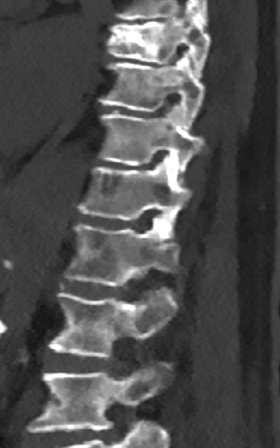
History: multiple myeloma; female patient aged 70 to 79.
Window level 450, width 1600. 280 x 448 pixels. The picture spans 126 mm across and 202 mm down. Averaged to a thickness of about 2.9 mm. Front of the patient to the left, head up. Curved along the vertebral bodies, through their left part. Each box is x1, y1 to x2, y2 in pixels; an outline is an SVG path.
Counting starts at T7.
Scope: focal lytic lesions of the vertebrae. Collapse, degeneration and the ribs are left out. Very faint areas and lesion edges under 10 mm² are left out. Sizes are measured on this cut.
Sagittal reconstruction of a spine CT, monoenergetic 40 keV image; unenhanced low-dose dual-energy scan.
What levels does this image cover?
Levels shown: T7 to L3.
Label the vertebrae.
T7: x1=120 y1=0 x2=206 y2=22
T8: x1=107 y1=0 x2=210 y2=75
T9: x1=100 y1=53 x2=204 y2=128
T10: x1=101 y1=106 x2=204 y2=182
T11: x1=78 y1=157 x2=189 y2=238
T12: x1=64 y1=217 x2=178 y2=285
L1: x1=49 y1=288 x2=176 y2=356
L2: x1=28 y1=365 x2=169 y2=430
L3: x1=68 y1=423 x2=167 y2=447
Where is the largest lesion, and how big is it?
11 x 8 mm focal osteolytic lesion, at x1=151 y1=182 x2=169 y2=202.
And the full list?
- 5 x 3 mm focal osteolytic lesion, at x1=159 y1=48 x2=167 y2=58.
- 6 x 3 mm focal osteolytic lesion, at x1=190 y1=30 x2=197 y2=41.
- 9 x 8 mm focal osteolytic lesion, at x1=101 y1=177 x2=117 y2=194.
- 11 x 8 mm focal osteolytic lesion, at x1=151 y1=182 x2=169 y2=202.
- 6 x 4 mm focal osteolytic lesion, at x1=95 y1=234 x2=104 y2=246.